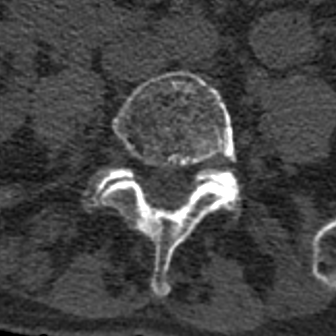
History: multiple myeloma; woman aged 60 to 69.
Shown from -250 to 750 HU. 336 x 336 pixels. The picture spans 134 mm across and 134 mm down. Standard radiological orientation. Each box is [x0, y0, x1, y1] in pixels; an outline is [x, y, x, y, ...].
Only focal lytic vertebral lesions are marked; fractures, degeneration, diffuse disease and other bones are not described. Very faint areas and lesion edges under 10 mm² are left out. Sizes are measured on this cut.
Axial CT of the spine, zoomed in, standard (polyenergetic) image; low-dose technique without contrast.
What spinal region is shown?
Region: lumbar spine.
Vertebra: [102, 71, 233, 294].
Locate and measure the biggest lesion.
- 8 mm focal lytic lesion, at [128, 138, 142, 151].